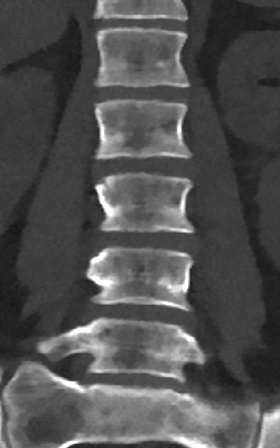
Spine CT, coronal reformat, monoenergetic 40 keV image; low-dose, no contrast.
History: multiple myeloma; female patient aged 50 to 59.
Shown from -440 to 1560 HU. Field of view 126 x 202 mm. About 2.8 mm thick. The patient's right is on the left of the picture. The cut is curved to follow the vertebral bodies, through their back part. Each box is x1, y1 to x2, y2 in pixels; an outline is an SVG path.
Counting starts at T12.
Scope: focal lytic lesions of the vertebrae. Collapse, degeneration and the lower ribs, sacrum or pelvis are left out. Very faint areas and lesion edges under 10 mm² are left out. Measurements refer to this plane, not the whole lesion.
Vertebrae in view: T12 to L5.
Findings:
- 1.2 x 0.9 cm lytic lesion, at x1=125 y1=126 x2=148 y2=149.
- 0.7 x 0.4 cm lytic lesion, at x1=160 y1=120 x2=174 y2=129.
- 1.6 x 0.9 cm lytic lesion, at x1=112 y1=349 x2=146 y2=368.